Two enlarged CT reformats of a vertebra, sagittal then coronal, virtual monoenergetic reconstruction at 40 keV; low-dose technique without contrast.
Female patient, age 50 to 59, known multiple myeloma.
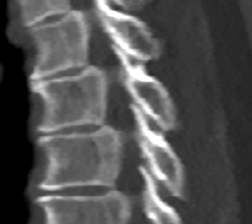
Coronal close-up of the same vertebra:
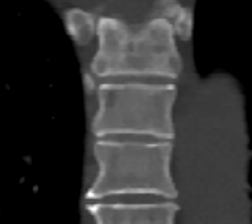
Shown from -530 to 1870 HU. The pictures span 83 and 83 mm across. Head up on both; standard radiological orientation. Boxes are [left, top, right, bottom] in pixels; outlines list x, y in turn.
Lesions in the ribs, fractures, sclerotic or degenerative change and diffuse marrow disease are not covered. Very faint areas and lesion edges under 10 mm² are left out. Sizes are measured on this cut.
Region: thoracic spine.
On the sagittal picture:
6 x 4 mm osteolytic lesion, at [70, 83, 83, 99].
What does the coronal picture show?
- 6 x 3 mm osteolytic lesion, at [105, 91, 115, 107].
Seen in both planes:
The lesion at [70, 83, 83, 99] (sagittal) is the one at [105, 91, 115, 107] (coronal): 4 mm front to back, 3 mm side to side, 5 mm tall.